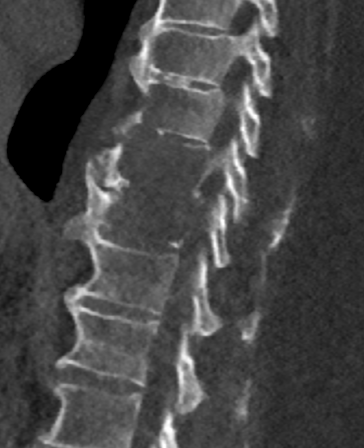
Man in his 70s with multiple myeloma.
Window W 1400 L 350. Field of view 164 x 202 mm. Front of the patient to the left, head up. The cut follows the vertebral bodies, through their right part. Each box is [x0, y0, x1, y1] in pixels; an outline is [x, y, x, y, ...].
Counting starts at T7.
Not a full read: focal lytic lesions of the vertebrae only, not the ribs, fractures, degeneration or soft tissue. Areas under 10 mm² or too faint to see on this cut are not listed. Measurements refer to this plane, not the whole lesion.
Sagittal reconstruction of a spine CT, conventional image; low-dose technique without contrast.
The image shows T7 to L2.
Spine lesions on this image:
[{"label": "focal lytic lesion", "size": "19 by 13 mm", "location": "[153, 32, 182, 72]"},
{"label": "focal lytic lesion", "size": "19 by 11 mm", "location": "[142, 84, 169, 123]"},
{"label": "focal lytic lesion", "size": "50 by 37 mm", "location": "outline [131, 139, 180, 144, 204, 156, 191, 200, 174, 215, 182, 228, 178, 238, 147, 236, 128, 227, 125, 212, 136, 213, 138, 208, 134, 202, 123, 201, 131, 182, 129, 170, 118, 167]"},
{"label": "focal lytic lesion", "size": "14 by 10 mm", "location": "[61, 418, 85, 443]"}]